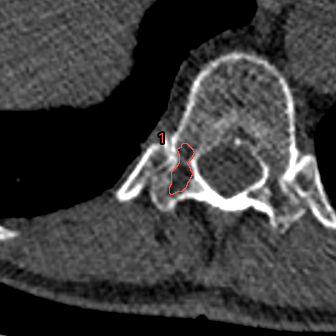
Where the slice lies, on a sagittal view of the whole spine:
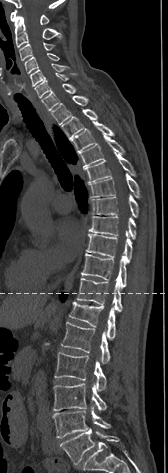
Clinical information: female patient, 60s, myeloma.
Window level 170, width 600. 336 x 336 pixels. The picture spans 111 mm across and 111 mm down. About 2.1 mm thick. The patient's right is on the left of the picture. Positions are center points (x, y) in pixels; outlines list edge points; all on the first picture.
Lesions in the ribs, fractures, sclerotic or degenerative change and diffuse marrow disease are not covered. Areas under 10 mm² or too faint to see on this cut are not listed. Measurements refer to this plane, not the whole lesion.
Top picture: spine CT, axial close-up, standard (polyenergetic) image; non-contrast, dual-layer spectral CT.
Level: T11.
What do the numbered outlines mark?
1. Focal osteolytic lesion, 17 x 6 mm, outline (183, 144) (186, 144) (193, 152) (186, 162) (191, 174) (181, 190) (171, 193) (172, 172) (180, 163) (178, 149); attenuation near -10 HU.